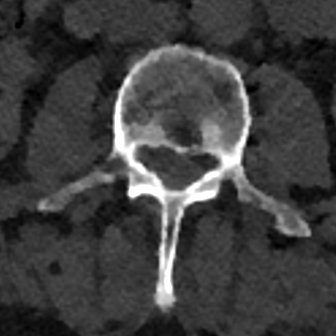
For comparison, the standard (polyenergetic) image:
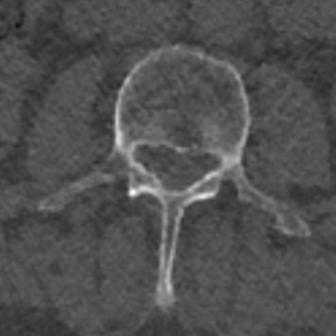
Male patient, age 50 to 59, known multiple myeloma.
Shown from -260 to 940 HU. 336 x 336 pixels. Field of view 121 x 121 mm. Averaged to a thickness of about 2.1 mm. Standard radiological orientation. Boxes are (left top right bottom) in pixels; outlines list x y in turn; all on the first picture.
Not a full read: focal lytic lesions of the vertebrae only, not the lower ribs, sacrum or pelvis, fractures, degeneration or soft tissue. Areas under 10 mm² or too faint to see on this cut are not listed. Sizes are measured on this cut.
Top picture: spine CT, axial close-up, monoenergetic 40 keV image; non-contrast, dual-layer spectral CT.
Region: lumbar spine.
The vertebra's cross-section is at (40 45 309 306).
Spine lesions on this image:
[{"label": "lytic lesion", "size": "11 x 7 mm", "location": "outline (176 126 190 131 198 131 202 139 201 143 182 146 176 140)"},
{"label": "lytic lesion", "size": "8 x 7 mm", "location": "outline (217 82 227 82 231 85 230 100 223 103 214 94 213 87)"}]